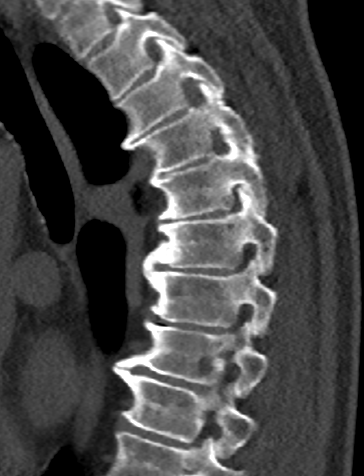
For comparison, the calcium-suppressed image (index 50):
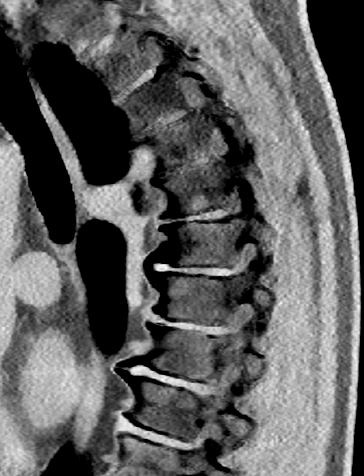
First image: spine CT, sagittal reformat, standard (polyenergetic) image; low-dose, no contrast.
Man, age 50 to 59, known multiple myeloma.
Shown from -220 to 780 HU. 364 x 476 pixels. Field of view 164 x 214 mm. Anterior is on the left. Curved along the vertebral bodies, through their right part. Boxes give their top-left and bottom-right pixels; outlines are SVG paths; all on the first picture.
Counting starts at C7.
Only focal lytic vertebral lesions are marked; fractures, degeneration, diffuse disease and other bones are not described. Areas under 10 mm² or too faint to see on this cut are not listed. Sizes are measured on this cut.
Vertebrae in view: C7 to T10.
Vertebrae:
C7: x1=35 y1=0 x2=66 y2=17; T1: x1=59 y1=0 x2=142 y2=57; T2: x1=87 y1=10 x2=186 y2=98; T3: x1=120 y1=40 x2=223 y2=141; T4: x1=128 y1=84 x2=255 y2=180; T5: x1=152 y1=139 x2=266 y2=218; T6: x1=144 y1=189 x2=277 y2=272; T7: x1=143 y1=260 x2=275 y2=335; T8: x1=117 y1=322 x2=267 y2=395; T9: x1=115 y1=368 x2=255 y2=457; T10: x1=107 y1=432 x2=244 y2=475
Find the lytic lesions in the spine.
6 x 4 mm focal lytic lesion, at x1=172 y1=285 x2=181 y2=295. 10 x 7 mm focal lytic lesion, at x1=198 y1=355 x2=212 y2=376.
In all, two focal lytic lesions on this image. Largest: 10 x 7 mm.